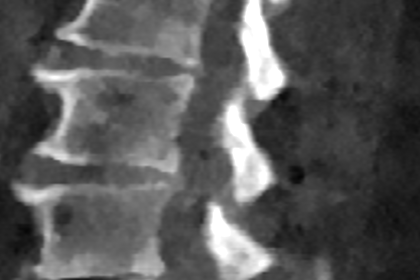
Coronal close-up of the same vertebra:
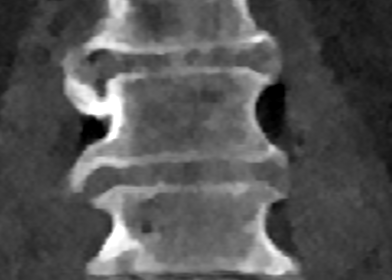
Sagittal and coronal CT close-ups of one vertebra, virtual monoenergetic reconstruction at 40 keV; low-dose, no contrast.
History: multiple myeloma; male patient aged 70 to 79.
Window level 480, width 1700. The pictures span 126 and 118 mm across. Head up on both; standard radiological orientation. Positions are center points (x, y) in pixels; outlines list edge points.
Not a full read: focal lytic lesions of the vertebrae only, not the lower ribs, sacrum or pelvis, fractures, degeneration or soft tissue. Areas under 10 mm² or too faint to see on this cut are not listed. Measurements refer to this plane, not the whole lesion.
Lumbar spine.
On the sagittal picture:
6 by 3 mm lytic lesion, at center (125, 99).
7 by 6 mm lytic lesion, outline (59, 205) (72, 209) (72, 216) (63, 228) (59, 228) (60, 223) (54, 210) (54, 207).
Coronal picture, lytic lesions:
Partly shown lytic lesion, outline (133, 0) (146, 0) (160, 10) (161, 17) (166, 19) (161, 25) (163, 33) (160, 37) (153, 38) (151, 31) (142, 26) (144, 21) (135, 16) (141, 11) (141, 7) (133, 5).